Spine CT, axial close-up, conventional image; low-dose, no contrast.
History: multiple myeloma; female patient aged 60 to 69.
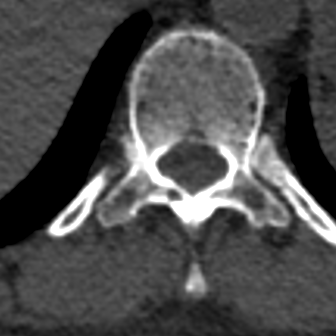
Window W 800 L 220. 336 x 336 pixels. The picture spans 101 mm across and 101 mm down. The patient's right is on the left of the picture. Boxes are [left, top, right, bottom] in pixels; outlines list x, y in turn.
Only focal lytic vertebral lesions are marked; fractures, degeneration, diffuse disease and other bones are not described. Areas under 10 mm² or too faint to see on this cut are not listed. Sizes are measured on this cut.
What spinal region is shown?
The slice lies in the thoracic spine.
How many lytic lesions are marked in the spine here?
One focal osteolytic lesion.
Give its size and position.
- 6 by 4 mm focal osteolytic lesion, at [245, 189, 260, 207].